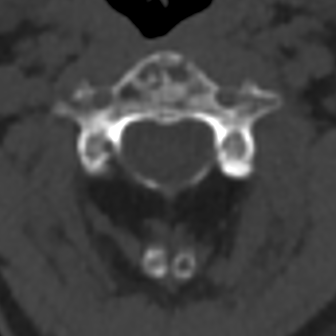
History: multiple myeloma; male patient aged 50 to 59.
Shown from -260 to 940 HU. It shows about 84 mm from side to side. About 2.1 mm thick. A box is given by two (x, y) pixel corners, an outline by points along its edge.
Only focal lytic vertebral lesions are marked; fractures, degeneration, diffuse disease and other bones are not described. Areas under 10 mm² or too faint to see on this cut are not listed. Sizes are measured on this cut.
Axial CT of the spine, zoomed in, conventional reconstruction; low-dose, no contrast.
Cervical spine.
Levels in the slice: C2 and C3.
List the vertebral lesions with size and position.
- Focal lytic lesion, 5 by 4 mm, at (121, 86)-(139, 100).
- Focal lytic lesion, 6 by 5 mm, seen as 2 separate areas, of which the first was measured, (165, 63)-(186, 81) and (138, 64)-(158, 77).